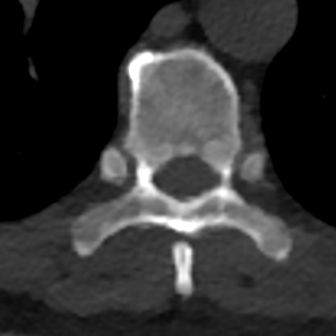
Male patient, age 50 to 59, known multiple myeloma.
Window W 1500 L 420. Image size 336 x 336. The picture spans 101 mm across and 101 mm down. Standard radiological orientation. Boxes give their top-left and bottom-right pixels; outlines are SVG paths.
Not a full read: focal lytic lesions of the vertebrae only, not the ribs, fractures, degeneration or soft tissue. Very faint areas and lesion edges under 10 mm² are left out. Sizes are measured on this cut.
Axial CT slice, enlarged on the vertebra, virtual monoenergetic reconstruction at 40 keV; non-contrast, dual-layer spectral CT.
The slice lies in the thoracic spine.
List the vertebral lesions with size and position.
No lytic lesion was outlined on this cut.